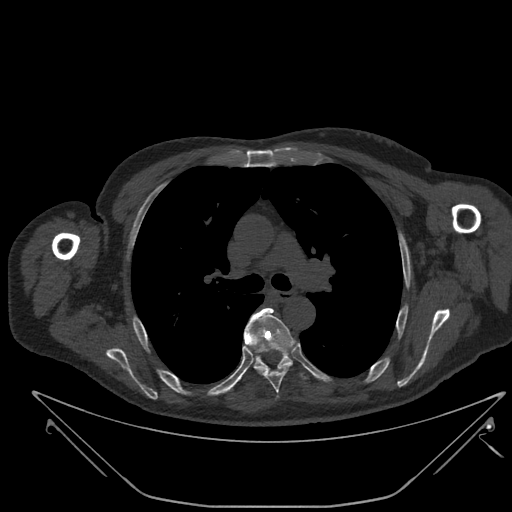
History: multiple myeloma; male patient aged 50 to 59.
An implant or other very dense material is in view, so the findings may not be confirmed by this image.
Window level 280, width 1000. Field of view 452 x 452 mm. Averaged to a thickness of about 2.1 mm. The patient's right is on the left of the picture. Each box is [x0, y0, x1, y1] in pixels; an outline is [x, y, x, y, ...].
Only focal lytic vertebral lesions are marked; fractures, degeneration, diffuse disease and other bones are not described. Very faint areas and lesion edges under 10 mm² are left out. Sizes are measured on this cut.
CT, axial slice, full field of view, standard (polyenergetic) image; unenhanced low-dose dual-energy scan.
Thoracic spine.
Levels in the slice: T6 and T7.
The vertebra's cross-section is at [244, 308, 294, 392].
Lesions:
No lytic lesion is recorded on this cut.